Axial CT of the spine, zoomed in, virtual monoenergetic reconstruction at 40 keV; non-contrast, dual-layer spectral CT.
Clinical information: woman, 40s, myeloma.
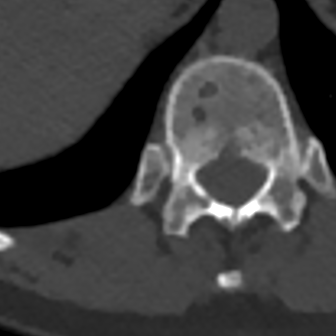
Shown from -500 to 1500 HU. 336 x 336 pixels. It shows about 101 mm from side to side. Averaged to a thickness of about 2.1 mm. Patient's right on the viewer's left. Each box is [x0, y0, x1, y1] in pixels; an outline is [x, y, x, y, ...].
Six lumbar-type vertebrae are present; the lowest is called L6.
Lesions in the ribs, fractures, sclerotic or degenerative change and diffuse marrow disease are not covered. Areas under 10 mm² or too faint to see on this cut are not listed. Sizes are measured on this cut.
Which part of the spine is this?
Thoracic spine.
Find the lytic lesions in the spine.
- Lytic lesion, 5 by 4 mm, at [192, 105, 206, 122].
- Lytic lesion, 6 by 4 mm, at [199, 82, 217, 97].